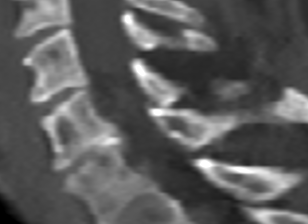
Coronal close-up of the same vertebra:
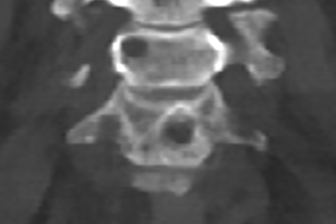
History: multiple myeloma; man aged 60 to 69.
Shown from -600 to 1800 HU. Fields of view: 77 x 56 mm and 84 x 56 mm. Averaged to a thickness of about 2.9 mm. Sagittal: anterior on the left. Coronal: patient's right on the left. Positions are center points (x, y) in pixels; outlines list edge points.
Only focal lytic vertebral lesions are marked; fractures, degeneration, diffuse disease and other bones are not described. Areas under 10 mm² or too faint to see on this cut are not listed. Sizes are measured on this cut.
Spine CT, one level in sagittal and coronal reformats, 40 keV virtual monoenergetic image; unenhanced low-dose dual-energy scan.
The pictures show the cervical and thoracic spine.
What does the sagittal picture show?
| Finding | Size | Location |
|---|---|---|
| focal lytic lesion | 7 mm | center (67, 130) |
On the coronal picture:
| Label | Size on this cut | Position |
|---|---|---|
| focal lytic lesion | 7 mm | center (134, 49) |
| focal lytic lesion | 10 mm | center (177, 132) |
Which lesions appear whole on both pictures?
Sagittal center (67, 130) matches coronal center (177, 132); AP 4 mm, transverse 9 mm, craniocaudal 9 mm.